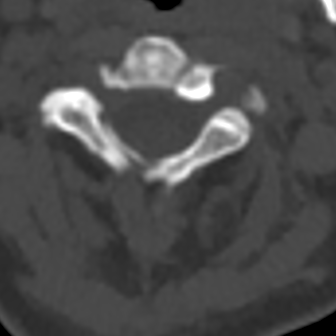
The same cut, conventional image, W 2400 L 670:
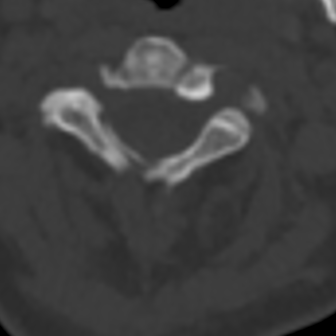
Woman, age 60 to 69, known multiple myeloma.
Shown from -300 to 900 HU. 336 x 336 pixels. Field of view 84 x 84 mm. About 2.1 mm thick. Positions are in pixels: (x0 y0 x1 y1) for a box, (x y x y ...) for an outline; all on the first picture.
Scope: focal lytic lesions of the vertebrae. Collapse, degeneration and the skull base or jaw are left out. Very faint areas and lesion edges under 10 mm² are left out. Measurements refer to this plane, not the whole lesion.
Top picture: axial CT of the spine, zoomed in, monoenergetic 80 keV image; non-contrast, dual-layer spectral CT.
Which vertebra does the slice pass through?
The slice cuts parts of C2 and C3.
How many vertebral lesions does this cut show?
No focal lytic lesion is marked on this image.